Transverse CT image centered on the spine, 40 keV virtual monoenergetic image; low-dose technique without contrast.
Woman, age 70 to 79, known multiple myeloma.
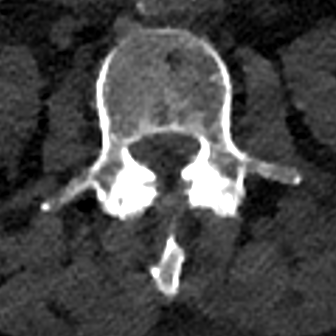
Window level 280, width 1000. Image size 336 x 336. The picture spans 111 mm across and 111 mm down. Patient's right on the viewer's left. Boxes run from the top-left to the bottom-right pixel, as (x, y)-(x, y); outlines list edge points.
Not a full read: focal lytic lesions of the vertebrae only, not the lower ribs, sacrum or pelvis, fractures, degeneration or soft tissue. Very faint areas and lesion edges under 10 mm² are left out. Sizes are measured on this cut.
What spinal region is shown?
Region: lumbar spine.
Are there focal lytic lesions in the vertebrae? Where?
- 7 x 4 mm focal osteolytic lesion, at (159, 105)-(171, 124).
- 6 x 4 mm focal osteolytic lesion, at (165, 52)-(180, 64).
- 6 x 3 mm focal osteolytic lesion, at (226, 161)-(236, 179).